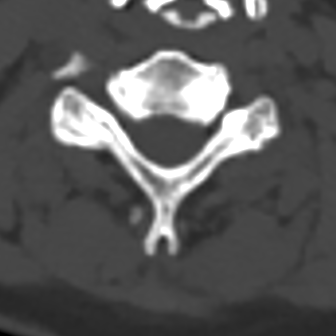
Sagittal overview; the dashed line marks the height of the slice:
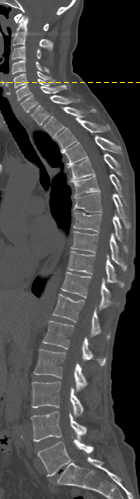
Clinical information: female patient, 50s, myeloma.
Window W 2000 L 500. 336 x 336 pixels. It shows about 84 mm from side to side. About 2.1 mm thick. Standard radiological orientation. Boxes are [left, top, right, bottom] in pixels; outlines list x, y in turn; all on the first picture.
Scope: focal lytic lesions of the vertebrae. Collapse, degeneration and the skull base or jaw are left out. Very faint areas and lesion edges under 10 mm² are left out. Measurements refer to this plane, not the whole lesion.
Top picture: axial CT slice, enlarged on the vertebra, monoenergetic 40 keV image; non-contrast, dual-layer spectral CT.
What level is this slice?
The slice cuts parts of C5 and C6.
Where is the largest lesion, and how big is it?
No focal lytic lesion is marked on this image.